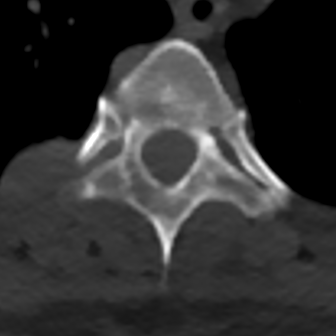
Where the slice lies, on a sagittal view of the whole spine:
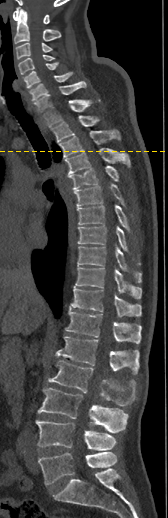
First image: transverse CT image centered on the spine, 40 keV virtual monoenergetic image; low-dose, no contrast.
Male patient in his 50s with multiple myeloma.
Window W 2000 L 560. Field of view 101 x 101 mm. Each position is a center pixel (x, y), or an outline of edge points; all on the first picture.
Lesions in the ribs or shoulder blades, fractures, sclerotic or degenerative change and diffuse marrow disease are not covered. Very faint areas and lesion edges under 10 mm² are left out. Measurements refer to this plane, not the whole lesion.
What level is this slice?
Levels in the slice: T3 and T4.
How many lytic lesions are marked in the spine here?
No lytic lesion is recorded on this cut.